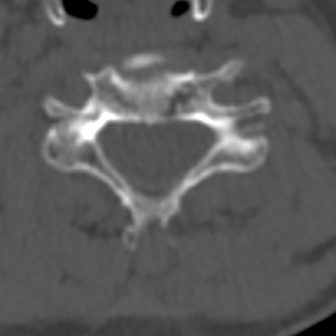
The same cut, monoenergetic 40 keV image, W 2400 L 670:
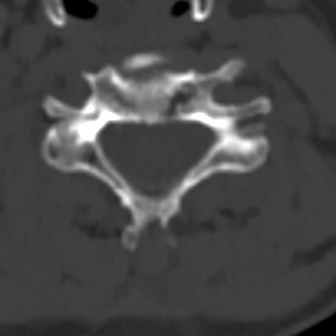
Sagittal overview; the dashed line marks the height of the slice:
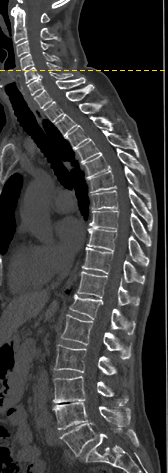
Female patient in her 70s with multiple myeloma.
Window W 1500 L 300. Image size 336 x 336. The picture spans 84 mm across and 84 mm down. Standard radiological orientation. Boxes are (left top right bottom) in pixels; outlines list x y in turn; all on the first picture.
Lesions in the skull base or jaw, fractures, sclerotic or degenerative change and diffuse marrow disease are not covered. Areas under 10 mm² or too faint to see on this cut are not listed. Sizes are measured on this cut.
Top picture: transverse CT image centered on the spine, conventional reconstruction; low-dose technique without contrast.
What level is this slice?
This is C5.
Vertebra: (39 61 269 247).
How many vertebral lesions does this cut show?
One lytic lesion.
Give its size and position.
- Lytic lesion, 9 mm, outline (189 87 193 88 193 95 186 102 179 103 175 107 176 112 169 115 166 112 169 100 178 91).